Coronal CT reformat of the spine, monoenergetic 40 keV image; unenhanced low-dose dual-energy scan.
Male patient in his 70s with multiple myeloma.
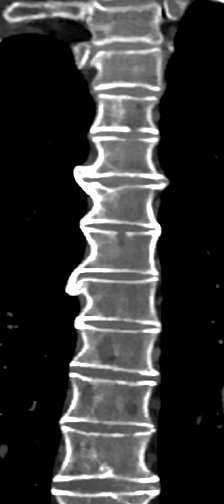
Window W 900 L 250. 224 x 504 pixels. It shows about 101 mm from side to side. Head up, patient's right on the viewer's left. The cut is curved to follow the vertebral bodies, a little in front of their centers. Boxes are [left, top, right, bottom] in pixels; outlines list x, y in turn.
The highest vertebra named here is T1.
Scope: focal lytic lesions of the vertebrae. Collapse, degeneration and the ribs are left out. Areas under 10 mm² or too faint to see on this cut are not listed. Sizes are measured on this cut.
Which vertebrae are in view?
Vertebrae in view: T1 to T11.
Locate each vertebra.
T1: [86, 0, 163, 44]
T2: [91, 48, 163, 89]
T3: [91, 94, 156, 132]
T4: [81, 137, 160, 178]
T5: [78, 180, 163, 227]
T6: [70, 227, 159, 281]
T7: [72, 278, 159, 323]
T8: [71, 325, 159, 374]
T9: [61, 374, 155, 426]
T10: [54, 428, 157, 481]
T11: [53, 490, 156, 503]
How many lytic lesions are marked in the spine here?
Three focal osteolytic lesions.
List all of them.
9 x 7 mm focal osteolytic lesion, at [128, 112, 144, 128].
12 x 8 mm focal osteolytic lesion, at [95, 337, 115, 362].
4 x 4 mm focal osteolytic lesion, at [128, 405, 136, 414].